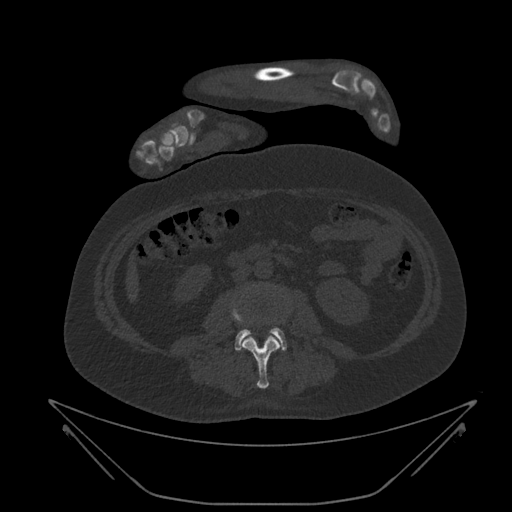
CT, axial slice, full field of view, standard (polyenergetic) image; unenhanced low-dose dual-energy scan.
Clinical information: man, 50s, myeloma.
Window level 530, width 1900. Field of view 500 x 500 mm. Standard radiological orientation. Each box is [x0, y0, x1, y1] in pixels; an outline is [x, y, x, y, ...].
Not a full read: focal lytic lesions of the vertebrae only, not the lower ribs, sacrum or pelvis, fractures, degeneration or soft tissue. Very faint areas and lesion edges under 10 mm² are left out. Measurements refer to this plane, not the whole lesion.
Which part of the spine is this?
Region: lumbar spine.
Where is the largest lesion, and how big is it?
No lytic lesion was outlined on this cut.